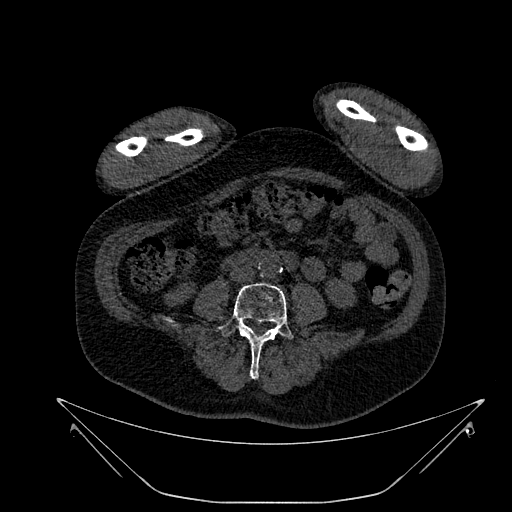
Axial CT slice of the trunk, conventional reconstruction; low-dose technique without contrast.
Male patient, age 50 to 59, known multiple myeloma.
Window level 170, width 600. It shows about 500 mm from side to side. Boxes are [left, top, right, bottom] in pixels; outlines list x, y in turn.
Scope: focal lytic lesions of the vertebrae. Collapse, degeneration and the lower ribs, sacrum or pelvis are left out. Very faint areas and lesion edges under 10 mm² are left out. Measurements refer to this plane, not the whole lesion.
Region: lumbar spine.
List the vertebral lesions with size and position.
14 mm focal osteolytic lesion, at [253, 312, 266, 318].
19 mm focal osteolytic lesion, in 2 parts (size of the first), [265, 286, 279, 301] and [277, 302, 282, 316].